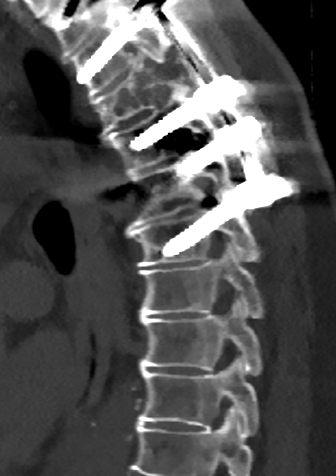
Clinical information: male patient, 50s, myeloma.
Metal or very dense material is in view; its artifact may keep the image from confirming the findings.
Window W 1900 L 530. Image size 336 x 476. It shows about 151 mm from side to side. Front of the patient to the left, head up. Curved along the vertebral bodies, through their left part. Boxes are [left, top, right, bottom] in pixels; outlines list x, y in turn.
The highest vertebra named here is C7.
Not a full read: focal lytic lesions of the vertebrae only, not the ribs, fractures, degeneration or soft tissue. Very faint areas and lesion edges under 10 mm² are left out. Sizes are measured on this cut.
Sagittal reconstruction of a spine CT, monoenergetic 40 keV image; low-dose, no contrast.
Levels shown: C7 to T10.
Levels:
C7: [13, 0, 51, 17]
T1: [46, 0, 138, 54]
T2: [72, 10, 167, 95]
T3: [92, 52, 184, 132]
T4: [107, 100, 216, 173]
T5: [134, 141, 231, 224]
T6: [128, 197, 258, 265]
T7: [141, 246, 262, 317]
T8: [142, 301, 262, 375]
T9: [138, 359, 258, 435]
T10: [132, 410, 251, 475]
Spine lesions on this image:
- Osteolytic lesion, 0.7 x 0.6 cm, at [64, 29, 77, 44].
- Osteolytic lesion, 2.0 x 1.3 cm, outline [138, 78, 144, 84, 143, 87, 145, 89, 148, 88, 151, 92, 151, 96, 148, 99, 150, 102, 148, 104, 140, 103, 138, 107, 128, 105, 120, 115, 116, 114, 113, 109, 120, 97, 119, 91, 125, 88, 129, 94, 133, 96, 137, 90].
- Osteolytic lesion, 1.2 x 0.4 cm, at [164, 335, 190, 343].
- Osteolytic lesion, 0.8 x 0.4 cm, at [153, 442, 167, 455].